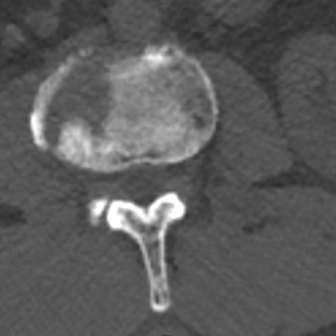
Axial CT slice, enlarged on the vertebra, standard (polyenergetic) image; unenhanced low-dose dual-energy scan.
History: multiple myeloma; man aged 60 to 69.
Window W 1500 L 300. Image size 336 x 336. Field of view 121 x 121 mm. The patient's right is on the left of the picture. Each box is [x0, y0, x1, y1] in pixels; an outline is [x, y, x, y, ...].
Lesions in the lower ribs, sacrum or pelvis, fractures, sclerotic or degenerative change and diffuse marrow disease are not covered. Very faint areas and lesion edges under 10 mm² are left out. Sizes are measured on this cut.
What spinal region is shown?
Lumbar spine.
Levels in the slice: L3 and L4.
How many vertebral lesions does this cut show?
One focal osteolytic lesion.
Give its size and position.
- 0.5 x 0.4 cm focal osteolytic lesion, at [194, 116, 204, 126].